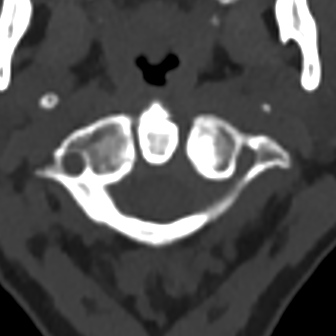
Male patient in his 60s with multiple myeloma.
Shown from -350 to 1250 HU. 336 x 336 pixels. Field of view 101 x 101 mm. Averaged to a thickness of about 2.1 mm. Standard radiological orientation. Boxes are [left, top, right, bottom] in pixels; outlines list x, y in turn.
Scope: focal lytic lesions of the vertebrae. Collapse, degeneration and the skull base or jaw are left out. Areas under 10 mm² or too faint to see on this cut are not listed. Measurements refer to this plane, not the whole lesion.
Axial CT of the spine, zoomed in, virtual monoenergetic reconstruction at 40 keV; non-contrast, dual-layer spectral CT.
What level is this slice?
The slice cuts parts of C1 and C2.
C1 lies at [40, 105, 288, 245].
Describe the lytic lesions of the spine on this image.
No focal lytic lesion is marked on this image.